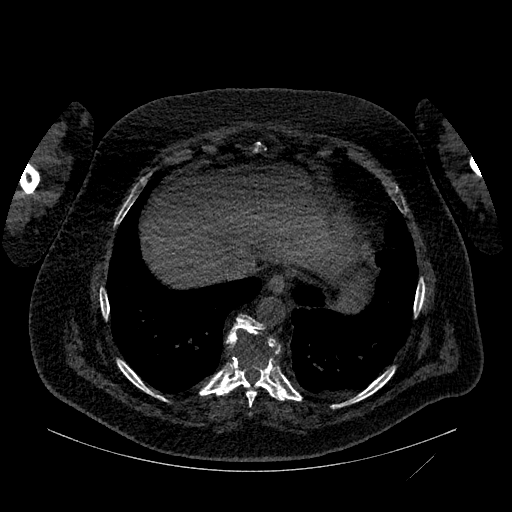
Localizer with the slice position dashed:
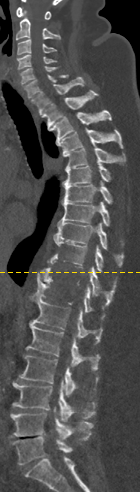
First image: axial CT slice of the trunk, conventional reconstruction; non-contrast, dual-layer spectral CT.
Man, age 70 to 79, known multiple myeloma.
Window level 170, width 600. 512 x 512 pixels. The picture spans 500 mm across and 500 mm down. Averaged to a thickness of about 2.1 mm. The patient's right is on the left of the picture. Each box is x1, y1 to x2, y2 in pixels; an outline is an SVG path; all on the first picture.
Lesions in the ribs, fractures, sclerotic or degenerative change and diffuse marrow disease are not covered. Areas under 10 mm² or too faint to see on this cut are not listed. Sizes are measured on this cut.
Levels in the slice: T9, T10 and T11.
Vertebra: x1=217 y1=320 x2=284 y2=400.
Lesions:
[{"label": "focal osteolytic lesion", "size": "5.0 x 4.2 cm", "location": "outline M240 328L249 334L261 336L264 335L260 330L269 329L271 331L264 344L273 347L274 352L269 357L264 368L252 364L242 370L239 369L238 358L233 355L232 350L238 339L236 331Z"}]